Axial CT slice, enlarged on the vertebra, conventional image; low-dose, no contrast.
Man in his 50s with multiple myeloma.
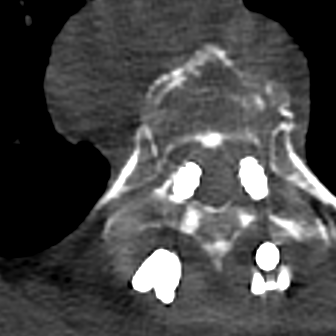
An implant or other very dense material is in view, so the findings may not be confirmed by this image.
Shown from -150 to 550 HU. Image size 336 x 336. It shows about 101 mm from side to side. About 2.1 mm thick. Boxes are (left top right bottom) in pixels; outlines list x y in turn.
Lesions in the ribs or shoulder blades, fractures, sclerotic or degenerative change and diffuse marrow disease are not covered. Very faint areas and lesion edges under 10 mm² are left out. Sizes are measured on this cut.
The slice lies in the thoracic spine.
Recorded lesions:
[{"label": "lytic lesion", "size": "10 x 5 mm", "location": "(207 63 236 85)"}]